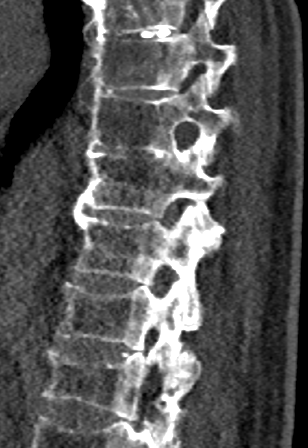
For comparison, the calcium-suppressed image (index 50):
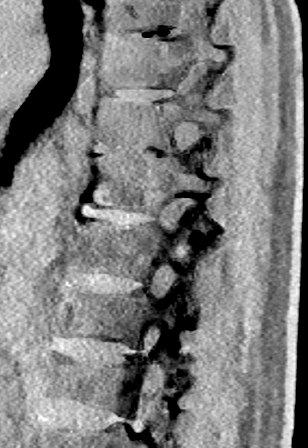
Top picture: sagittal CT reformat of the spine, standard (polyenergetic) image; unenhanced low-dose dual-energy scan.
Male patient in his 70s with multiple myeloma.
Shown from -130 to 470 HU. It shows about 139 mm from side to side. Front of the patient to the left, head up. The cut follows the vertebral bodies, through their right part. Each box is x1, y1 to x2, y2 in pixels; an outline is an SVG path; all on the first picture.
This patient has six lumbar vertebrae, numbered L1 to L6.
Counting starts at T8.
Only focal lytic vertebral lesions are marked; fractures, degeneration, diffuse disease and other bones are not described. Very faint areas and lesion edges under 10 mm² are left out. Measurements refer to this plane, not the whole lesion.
Levels shown: T8 to L3.
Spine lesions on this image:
Osteolytic lesion, 7 mm, at x1=116 y1=10 x2=126 y2=24. 28 mm osteolytic lesion, seen as 3 separate areas, of which the first was measured, outline M104 99H112L117 111L121 102H132L134 107L141 106L143 114L150 115V120L145 122L150 134L147 143L129 145L119 138L112 143L101 141L102 132L97 127L99 120L96 115L103 107L101 102Z, outline M107 43L127 44L138 51L139 56L143 58V60L137 64L130 62L122 64L117 68L115 75L111 76L107 73V66L103 64L105 45Z and x1=159 y1=44 x2=167 y2=60. 30 mm osteolytic lesion, outline M128 150L145 151L139 159L142 164L148 167L150 176L158 178V186L151 184L138 186L128 181H115L108 176L105 170L99 171L96 164L101 159L115 160L121 158L127 160L128 158L124 154Z. 6 mm osteolytic lesion, at x1=171 y1=249 x2=182 y2=257. 15 mm osteolytic lesion, at x1=73 y1=301 x2=91 y2=333. 12 mm osteolytic lesion, at x1=99 y1=368 x2=115 y2=389.
Summary: six osteolytic lesions. The largest measures 30 mm.